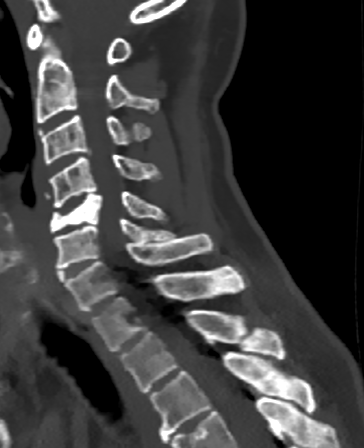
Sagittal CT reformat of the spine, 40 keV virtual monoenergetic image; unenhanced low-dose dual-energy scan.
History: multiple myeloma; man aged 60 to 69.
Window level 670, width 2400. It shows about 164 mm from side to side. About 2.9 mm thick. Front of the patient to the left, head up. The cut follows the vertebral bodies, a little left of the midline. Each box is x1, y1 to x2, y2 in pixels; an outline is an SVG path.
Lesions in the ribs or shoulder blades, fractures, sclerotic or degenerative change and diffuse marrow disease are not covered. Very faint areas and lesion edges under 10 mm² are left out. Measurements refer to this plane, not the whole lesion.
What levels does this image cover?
Vertebrae in view: C1 to T4.
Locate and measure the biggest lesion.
6 x 5 mm focal osteolytic lesion, at x1=58 y1=180 x2=69 y2=193.
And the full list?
6 x 5 mm focal osteolytic lesion, at x1=58 y1=180 x2=69 y2=193.
4 x 3 mm focal osteolytic lesion, at x1=70 y1=168 x2=78 y2=175.